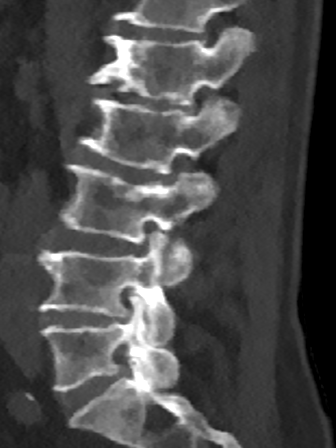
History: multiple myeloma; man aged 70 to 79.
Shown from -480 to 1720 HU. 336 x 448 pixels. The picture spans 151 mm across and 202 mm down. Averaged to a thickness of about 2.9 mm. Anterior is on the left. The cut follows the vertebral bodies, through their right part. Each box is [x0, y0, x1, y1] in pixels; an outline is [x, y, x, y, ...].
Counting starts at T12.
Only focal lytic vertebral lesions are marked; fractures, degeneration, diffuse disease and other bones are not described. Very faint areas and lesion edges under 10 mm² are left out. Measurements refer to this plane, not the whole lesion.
Spine CT, sagittal reformat, virtual monoenergetic reconstruction at 40 keV; low-dose, no contrast.
The image shows T12 to L5.
Findings:
Focal lytic lesion, 10 x 8 mm, at [154, 66, 172, 87].
Focal lytic lesion, 7 x 6 mm, at [130, 127, 143, 140].
Focal lytic lesion, 14 x 9 mm, at [93, 184, 122, 208].
Focal lytic lesion, 12 x 6 mm, at [165, 195, 187, 215].
Focal lytic lesion, 6 x 5 mm, at [63, 285, 75, 296].